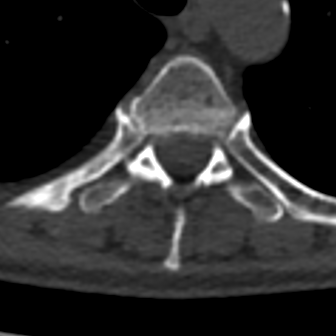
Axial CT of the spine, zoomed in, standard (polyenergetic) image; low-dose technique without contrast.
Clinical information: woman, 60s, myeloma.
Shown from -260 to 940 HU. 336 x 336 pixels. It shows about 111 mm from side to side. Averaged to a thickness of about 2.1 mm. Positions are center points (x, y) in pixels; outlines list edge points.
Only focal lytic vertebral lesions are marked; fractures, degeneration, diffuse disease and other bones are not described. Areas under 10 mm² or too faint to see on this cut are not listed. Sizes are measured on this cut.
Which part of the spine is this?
Thoracic spine.
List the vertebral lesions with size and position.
No focal lytic lesion is marked on this image.